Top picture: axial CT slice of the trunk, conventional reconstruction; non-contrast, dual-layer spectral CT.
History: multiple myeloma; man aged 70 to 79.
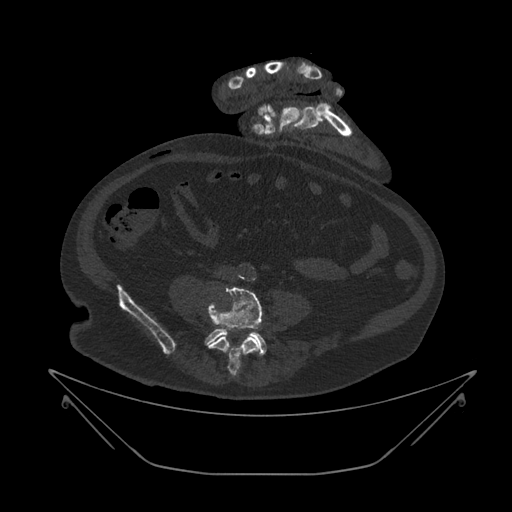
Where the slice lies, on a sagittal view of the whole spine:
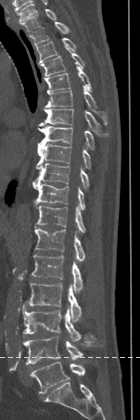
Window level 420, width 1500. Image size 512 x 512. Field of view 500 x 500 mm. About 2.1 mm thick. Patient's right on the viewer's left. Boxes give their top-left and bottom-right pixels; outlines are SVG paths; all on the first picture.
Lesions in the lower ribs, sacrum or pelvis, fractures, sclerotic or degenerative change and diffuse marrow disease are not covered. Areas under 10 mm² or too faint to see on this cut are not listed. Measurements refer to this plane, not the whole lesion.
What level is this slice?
Levels in the slice: L4 and L5.
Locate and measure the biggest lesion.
- Focal osteolytic lesion, 20 x 10 mm, seen as 3 separate areas, of which the first was measured, x1=222 y1=291 x2=232 y2=310, x1=234 y1=292 x2=240 y2=301 and x1=250 y1=308 x2=257 y2=314.